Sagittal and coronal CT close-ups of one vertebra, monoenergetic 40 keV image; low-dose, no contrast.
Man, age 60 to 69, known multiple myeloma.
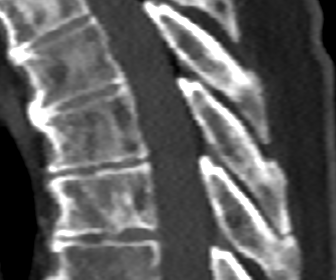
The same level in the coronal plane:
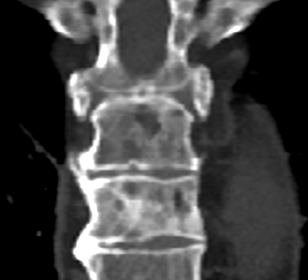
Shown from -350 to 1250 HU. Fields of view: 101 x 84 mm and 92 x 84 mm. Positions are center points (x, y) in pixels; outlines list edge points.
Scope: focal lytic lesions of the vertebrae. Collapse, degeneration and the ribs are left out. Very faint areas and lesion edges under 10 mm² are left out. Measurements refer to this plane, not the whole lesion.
Region: thoracic spine.
The pictures are centered on T6. Also in view: T4, T5, T7 and T8.
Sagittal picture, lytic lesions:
| Label | Size on this cut | Position |
|---|---|---|
| lytic lesion | 11 x 5 mm | outline (10, 7) (16, 9) (32, 31) (32, 36) (24, 41) (18, 39) (19, 30) (14, 28) (14, 20) (7, 15) |
| lytic lesion | partly shown | center (65, 8) |
| lytic lesion | 7 x 5 mm | center (58, 75) |
| lytic lesion | 7 x 4 mm | center (121, 110) |
| lytic lesion | 15 x 5 mm | outline (75, 181) (90, 198) (91, 208) (101, 217) (96, 227) (85, 219) (75, 193) (66, 190) (66, 187) |
| lytic lesion | 7 x 3 mm | center (139, 198) |
| lytic lesion | partly shown | center (89, 264) |
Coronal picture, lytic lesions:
| Finding | Size | Location |
|---|---|---|
| lytic lesion | 9 x 5 mm | outline (140, 106) (160, 125) (157, 132) (153, 133) (133, 119) (133, 114) |
| lytic lesion | 6 x 3 mm | center (180, 200) |
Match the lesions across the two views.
Sagittal center (121, 110) matches coronal center (146, 119); AP 4 mm, transverse 8 mm, craniocaudal 8 mm.